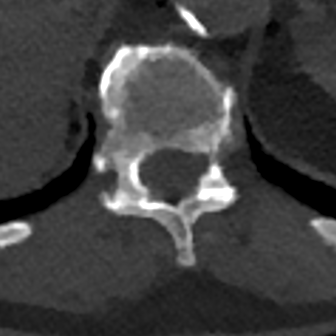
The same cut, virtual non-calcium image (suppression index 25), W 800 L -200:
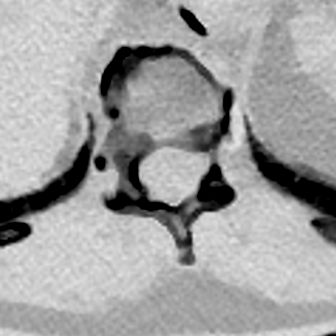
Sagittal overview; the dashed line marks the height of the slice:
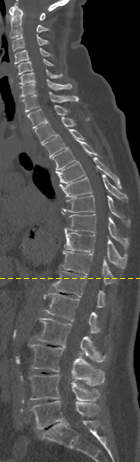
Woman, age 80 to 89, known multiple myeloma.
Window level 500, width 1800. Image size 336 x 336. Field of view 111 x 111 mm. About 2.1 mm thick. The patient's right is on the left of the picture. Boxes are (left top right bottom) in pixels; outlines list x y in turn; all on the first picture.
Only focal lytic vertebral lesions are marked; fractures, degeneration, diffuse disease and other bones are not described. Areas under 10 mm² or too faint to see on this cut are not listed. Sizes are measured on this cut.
First image: spine CT, axial close-up, virtual monoenergetic reconstruction at 40 keV; low-dose, no contrast.
The slice cuts parts of T11 and T12.
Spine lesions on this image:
No lytic lesion was outlined on this cut.